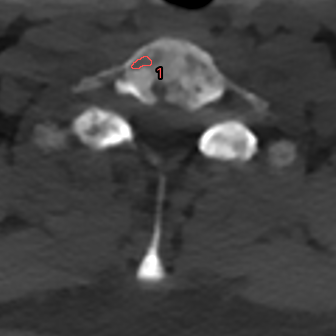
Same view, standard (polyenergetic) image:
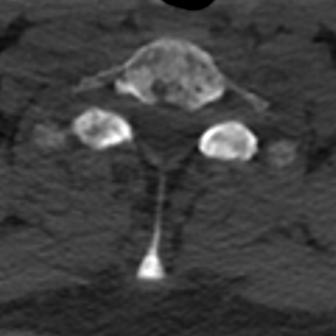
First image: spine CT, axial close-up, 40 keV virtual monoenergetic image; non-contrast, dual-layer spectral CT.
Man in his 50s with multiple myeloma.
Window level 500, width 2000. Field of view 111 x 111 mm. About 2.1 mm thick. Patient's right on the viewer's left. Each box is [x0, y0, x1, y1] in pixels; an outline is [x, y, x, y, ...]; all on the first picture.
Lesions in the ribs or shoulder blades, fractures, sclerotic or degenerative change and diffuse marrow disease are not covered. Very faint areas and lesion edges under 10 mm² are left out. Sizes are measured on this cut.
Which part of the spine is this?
The slice lies in the cervical and thoracic spine.
Levels in the slice: C7 and T1.
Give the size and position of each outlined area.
1. Focal lytic lesion, 6 x 3 mm, at [132, 57, 150, 67].